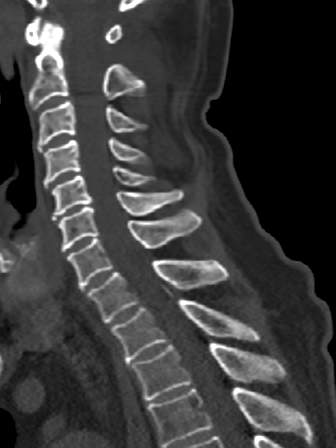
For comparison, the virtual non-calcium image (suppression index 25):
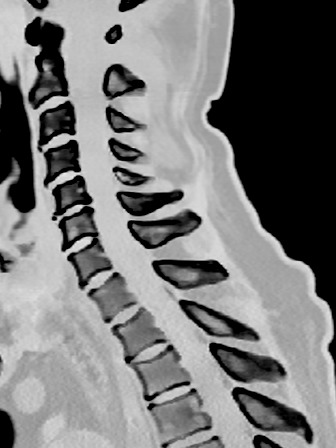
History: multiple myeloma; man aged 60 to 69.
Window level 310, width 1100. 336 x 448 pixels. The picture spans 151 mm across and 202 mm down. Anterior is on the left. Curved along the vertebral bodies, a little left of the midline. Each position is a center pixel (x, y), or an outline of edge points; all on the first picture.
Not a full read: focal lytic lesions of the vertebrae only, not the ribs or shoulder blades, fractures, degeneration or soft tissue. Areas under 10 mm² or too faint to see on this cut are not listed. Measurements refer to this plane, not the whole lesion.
First image: sagittal CT reformat of the spine, conventional reconstruction; low-dose technique without contrast.
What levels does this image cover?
Vertebrae in view: C1 to T5.
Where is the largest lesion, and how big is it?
- Focal osteolytic lesion, 7 x 4 mm, at center (197, 404).